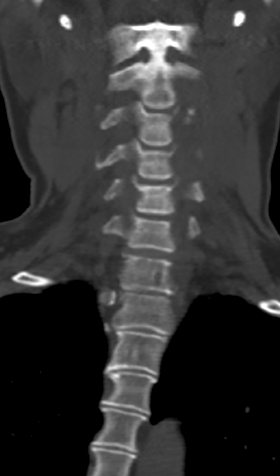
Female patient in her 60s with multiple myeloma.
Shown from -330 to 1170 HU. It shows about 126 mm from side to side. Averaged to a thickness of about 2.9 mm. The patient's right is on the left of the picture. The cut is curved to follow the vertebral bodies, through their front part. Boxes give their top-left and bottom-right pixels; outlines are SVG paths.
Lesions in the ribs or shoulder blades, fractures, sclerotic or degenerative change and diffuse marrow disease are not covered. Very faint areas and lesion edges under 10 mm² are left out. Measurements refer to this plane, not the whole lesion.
Coronal CT reformat of the spine, standard (polyenergetic) image; unenhanced low-dose dual-energy scan.
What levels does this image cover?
Levels shown: C1 to T5.
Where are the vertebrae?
C1: x1=111 y1=21 x2=192 y2=61
C2: x1=110 y1=44 x2=197 y2=107
C3: x1=100 y1=103 x2=171 y2=145
C4: x1=96 y1=142 x2=171 y2=179
C5: x1=104 y1=180 x2=203 y2=214
C6: x1=102 y1=217 x2=199 y2=252
C7: x1=120 y1=255 x2=174 y2=294
T1: x1=113 y1=294 x2=173 y2=333
T2: x1=106 y1=331 x2=166 y2=373
T3: x1=102 y1=372 x2=155 y2=412
T4: x1=93 y1=408 x2=144 y2=450
T5: x1=92 y1=449 x2=134 y2=475
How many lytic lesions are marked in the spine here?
No lytic lesion was outlined on this cut.